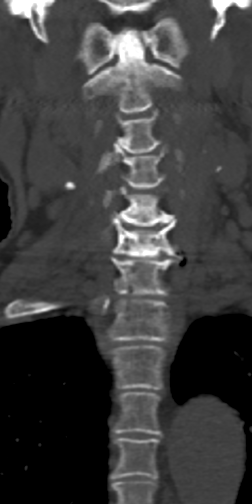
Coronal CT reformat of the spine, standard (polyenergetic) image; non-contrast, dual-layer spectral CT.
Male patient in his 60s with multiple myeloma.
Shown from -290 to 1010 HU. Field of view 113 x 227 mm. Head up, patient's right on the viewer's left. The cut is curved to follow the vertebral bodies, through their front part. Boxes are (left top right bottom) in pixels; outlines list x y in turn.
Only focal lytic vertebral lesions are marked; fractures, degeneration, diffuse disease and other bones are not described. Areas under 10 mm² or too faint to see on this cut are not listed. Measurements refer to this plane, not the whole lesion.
Vertebrae in view: C1 to T5.
Levels:
C1: (81 20 184 72)
C2: (84 31 180 113)
C3: (115 119 158 152)
C4: (100 148 180 188)
C5: (103 189 173 226)
C6: (112 217 175 256)
C7: (112 258 171 295)
T1: (108 300 168 340)
T2: (112 345 164 388)
T3: (113 392 159 433)
T4: (112 438 157 477)
T5: (112 481 155 503)
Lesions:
[{"label": "focal lytic lesion", "size": "14 mm", "location": "outline (135 265 137 265 140 270 151 271 152 276 146 277 147 279 150 279 147 285 143 285 140 282 134 282 132 284 132 290 129 292 128 285 131 279 138 278 137 276 133 276 130 272 131 266)", "density": "about 170 HU inside"}]